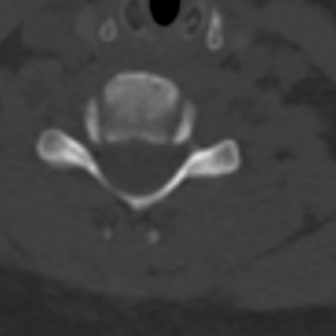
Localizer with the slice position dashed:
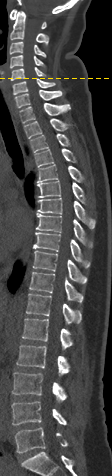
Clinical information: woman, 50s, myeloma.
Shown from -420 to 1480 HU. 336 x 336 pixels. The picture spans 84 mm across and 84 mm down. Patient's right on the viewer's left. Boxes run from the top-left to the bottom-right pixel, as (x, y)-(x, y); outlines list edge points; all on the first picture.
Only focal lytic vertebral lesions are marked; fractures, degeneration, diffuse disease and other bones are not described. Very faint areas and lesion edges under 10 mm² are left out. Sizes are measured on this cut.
First image: spine CT, axial close-up, conventional image; unenhanced low-dose dual-energy scan.
The slice cuts parts of C5 and C6.
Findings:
No lytic lesion was outlined on this cut.